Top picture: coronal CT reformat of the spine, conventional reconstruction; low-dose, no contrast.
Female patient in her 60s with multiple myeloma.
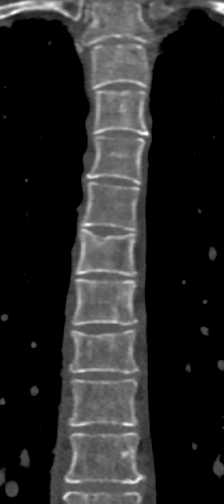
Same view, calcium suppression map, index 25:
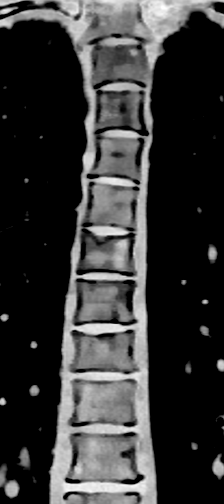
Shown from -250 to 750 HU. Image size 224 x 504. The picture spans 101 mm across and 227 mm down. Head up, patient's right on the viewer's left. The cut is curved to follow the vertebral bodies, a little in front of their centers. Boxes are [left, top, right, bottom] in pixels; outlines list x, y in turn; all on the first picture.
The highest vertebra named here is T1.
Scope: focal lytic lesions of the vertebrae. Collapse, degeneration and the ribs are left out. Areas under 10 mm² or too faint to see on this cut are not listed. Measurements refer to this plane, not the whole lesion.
Levels shown: T1 to T11.
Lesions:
12 by 5 mm lytic lesion, at [114, 241, 125, 267].
Total: one lytic lesion.